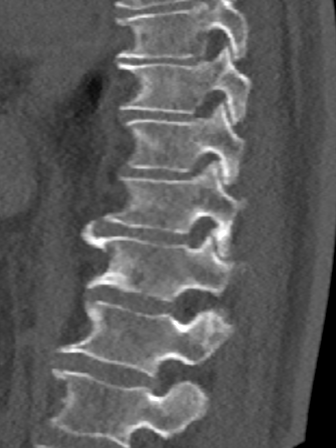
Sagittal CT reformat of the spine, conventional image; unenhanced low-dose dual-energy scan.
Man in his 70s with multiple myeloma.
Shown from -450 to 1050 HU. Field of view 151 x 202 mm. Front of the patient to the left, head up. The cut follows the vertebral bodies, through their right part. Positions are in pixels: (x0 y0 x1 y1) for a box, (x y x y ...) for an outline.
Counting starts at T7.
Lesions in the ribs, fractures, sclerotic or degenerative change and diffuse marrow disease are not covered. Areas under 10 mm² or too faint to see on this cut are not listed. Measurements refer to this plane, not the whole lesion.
Vertebrae in view: T7 to L2.
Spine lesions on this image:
Focal lytic lesion, 5 by 3 mm, at (196 33 205 40).
Focal lytic lesion, 6 by 4 mm, at (157 154 168 163).